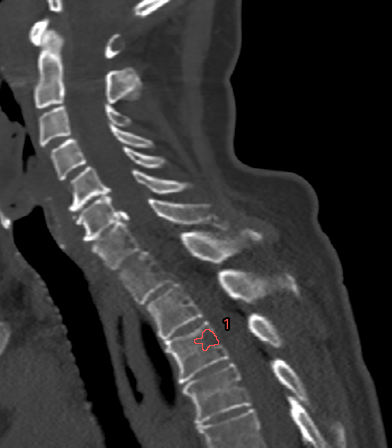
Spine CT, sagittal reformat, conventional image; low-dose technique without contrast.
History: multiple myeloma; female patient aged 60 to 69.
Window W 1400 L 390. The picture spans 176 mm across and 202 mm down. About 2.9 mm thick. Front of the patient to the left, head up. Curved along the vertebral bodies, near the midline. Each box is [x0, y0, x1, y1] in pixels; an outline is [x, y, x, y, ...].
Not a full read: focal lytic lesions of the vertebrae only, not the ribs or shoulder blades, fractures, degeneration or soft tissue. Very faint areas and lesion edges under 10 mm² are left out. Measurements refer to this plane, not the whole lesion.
The image shows C1 to T5.
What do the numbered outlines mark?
1. 10 mm focal lytic lesion, at [195, 330, 217, 349].